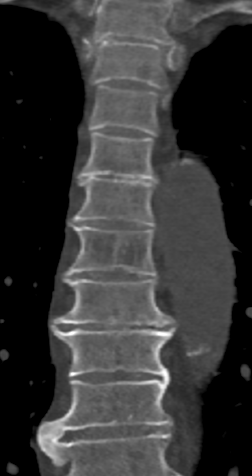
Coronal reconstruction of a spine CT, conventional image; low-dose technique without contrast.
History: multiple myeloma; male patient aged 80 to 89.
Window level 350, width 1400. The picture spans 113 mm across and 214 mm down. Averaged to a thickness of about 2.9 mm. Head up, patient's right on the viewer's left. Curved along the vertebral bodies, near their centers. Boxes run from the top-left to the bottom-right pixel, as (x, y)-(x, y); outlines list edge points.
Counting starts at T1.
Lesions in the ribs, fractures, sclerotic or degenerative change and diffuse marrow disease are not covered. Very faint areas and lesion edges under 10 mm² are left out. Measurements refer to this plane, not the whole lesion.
Vertebrae in view: T1 to T10.
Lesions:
0.5 x 0.4 cm focal lytic lesion, at (139, 66)-(148, 76).
0.6 x 0.4 cm focal lytic lesion, at (102, 160)-(115, 168).
1.0 x 0.7 cm focal lytic lesion, at (92, 235)-(111, 251).
1.3 x 1.0 cm focal lytic lesion, at (123, 239)-(144, 264).
0.8 x 0.4 cm focal lytic lesion, at (128, 451)-(144, 459).